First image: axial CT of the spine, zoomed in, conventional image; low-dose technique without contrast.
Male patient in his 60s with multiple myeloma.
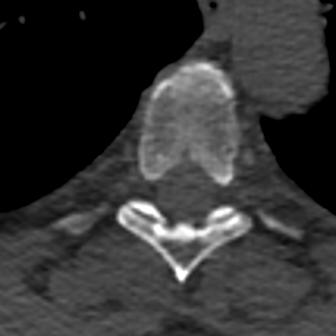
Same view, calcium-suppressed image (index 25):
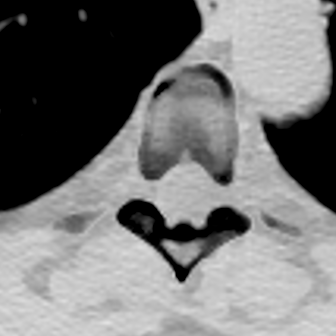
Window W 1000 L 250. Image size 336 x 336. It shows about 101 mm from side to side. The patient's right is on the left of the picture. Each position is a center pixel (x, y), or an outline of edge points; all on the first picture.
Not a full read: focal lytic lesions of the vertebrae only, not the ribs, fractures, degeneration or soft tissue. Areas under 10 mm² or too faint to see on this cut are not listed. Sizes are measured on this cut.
The slice lies in the thoracic spine.
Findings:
No focal lytic lesion is marked on this image.